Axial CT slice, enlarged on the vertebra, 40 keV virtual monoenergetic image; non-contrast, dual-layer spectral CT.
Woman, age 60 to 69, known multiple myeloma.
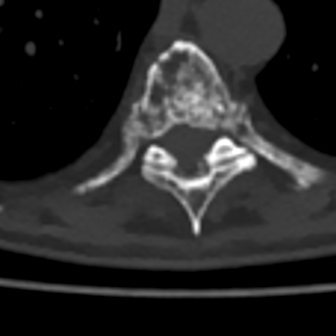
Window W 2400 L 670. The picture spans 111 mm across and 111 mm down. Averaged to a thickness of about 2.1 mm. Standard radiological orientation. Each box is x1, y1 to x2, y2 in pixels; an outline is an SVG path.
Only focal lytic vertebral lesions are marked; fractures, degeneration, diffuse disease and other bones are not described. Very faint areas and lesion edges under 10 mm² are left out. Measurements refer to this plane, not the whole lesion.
Thoracic spine.
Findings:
12 mm focal lytic lesion, seen as 2 separate areas, of which the first was measured, outline M176 53H186L188 59L176 69L173 83L170 85L162 74V64Z and x1=150 y1=83 x2=170 y2=105.
Summary: one focal lytic lesion.